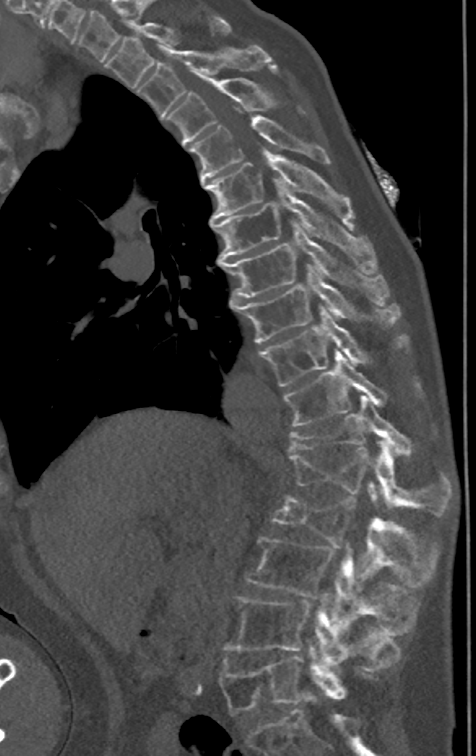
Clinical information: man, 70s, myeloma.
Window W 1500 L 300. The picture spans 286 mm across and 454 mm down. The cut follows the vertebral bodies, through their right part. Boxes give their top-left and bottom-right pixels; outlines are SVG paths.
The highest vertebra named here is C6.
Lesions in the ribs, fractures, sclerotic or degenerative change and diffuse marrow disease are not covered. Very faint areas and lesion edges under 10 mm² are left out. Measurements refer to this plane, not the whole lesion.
Sagittal reconstruction of a spine CT, standard (polyenergetic) image; low-dose, no contrast.
Levels shown: C6 to L5.
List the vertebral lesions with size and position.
8 mm focal osteolytic lesion, at x1=55 y1=11 x2=65 y2=22; mean about 10 HU. Focal osteolytic lesion, 6 mm, at x1=87 y1=33 x2=95 y2=40. 6 mm focal osteolytic lesion, at x1=99 y1=42 x2=107 y2=47. Focal osteolytic lesion, 6 mm, at x1=112 y1=62 x2=120 y2=69. 16 mm focal osteolytic lesion, at x1=148 y1=83 x2=168 y2=104; mean about -10 HU. Focal osteolytic lesion, 5 mm, at x1=165 y1=87 x2=171 y2=93. 16 mm focal osteolytic lesion, at x1=189 y1=107 x2=210 y2=131; mean about 10 HU. 15 mm focal osteolytic lesion, at x1=229 y1=81 x2=252 y2=92; mean about -40 HU. Focal osteolytic lesion, 15 mm, at x1=226 y1=180 x2=250 y2=199; mean about 0 HU. 11 mm focal osteolytic lesion, at x1=244 y1=167 x2=257 y2=184; mean about 10 HU. 29 mm focal osteolytic lesion, outline M268 208H270L274 219V234H264L259 237V241L249 240L242 246L240 244L243 240L235 235L238 228L237 225L244 218L259 216Z; mean about -40 HU. Focal osteolytic lesion, 20 mm, at x1=244 y1=259 x2=270 y2=290; mean about -10 HU. 17 mm focal osteolytic lesion, outline M260 306L270 307L273 313H277L280 316V319L278 321H267L270 327V331L268 333H266L263 330V326L266 324L263 322L261 318L258 317V309Z; mean about -10 HU. Focal osteolytic lesion, 11 mm, at x1=282 y1=301 x2=299 y2=317; mean about -20 HU. 23 mm focal osteolytic lesion, outline M291 348H295L307 354L311 359L312 365L308 368H301L293 361L289 354L285 359V362L297 373H286L284 375L285 377L282 379L279 373L280 369L278 367L280 363L275 360V356L281 352V349L287 352Z; mean about -10 HU. Focal osteolytic lesion, 11 mm, at x1=299 y1=395 x2=311 y2=412; mean about -40 HU. 8 mm focal osteolytic lesion, at x1=336 y1=433 x2=348 y2=439. Focal osteolytic lesion, 27 mm, outline M283 554L289 555L296 561L312 562L313 564H301L294 566L298 570L303 571L299 581L295 583H279L274 580L277 576L284 575L285 573H279L277 569L269 566L268 564L275 561Z; mean about -30 HU. Focal osteolytic lesion, 28 mm, outline M265 606L270 612L274 610L281 612L279 615L280 627L278 630L281 635V641L277 642L273 640L275 633L273 625L269 626L267 637L262 642L255 638L253 639V643L245 641V626L250 610L254 608L260 611Z; mean about -40 HU. 27 mm focal osteolytic lesion, outline M262 675H265L267 684L265 685L262 682H259L254 687L249 696V704L244 706H234L227 692L229 685L238 679H251Z; mean about -60 HU.
Summary: 20 focal osteolytic lesions.